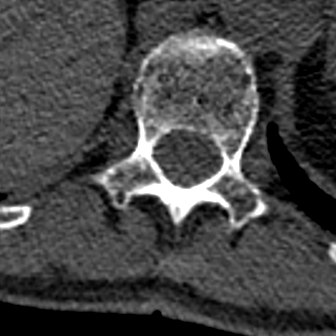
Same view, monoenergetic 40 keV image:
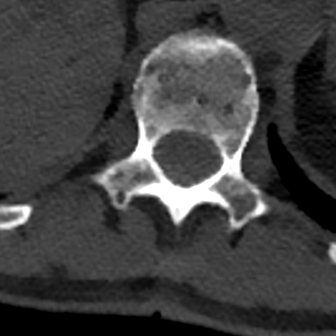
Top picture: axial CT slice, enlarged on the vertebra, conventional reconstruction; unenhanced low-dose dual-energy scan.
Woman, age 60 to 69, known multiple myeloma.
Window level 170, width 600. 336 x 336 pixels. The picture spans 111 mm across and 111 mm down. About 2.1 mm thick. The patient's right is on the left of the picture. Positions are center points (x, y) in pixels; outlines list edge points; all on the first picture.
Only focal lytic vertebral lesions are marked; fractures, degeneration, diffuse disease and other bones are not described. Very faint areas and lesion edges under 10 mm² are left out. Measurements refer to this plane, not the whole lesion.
Region: thoracic spine.
Lesions:
Osteolytic lesion, 8 mm, at center (242, 206).
Total: one osteolytic lesion.